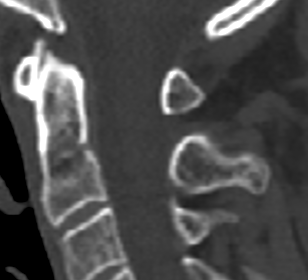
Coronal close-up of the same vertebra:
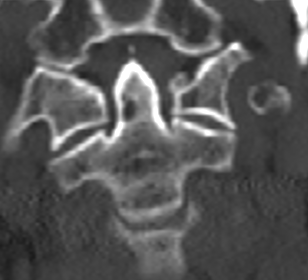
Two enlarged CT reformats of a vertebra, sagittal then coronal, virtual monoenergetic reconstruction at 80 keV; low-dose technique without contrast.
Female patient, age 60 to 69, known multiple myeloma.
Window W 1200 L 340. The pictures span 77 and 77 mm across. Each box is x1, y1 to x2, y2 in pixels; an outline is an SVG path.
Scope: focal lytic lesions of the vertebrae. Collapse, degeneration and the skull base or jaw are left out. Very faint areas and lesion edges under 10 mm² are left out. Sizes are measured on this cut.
The pictures show the cervical spine.
Centered on C2. Neighbors in view: C1, C3 and C4.
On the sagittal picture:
0.9 x 0.6 cm lytic lesion, outline M52 153L59 158H70L78 153L82 155L69 166L68 171L53 175L50 172Z.
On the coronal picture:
- 1.2 x 0.7 cm lytic lesion, outline M132 144L137 145L130 155L132 158H159L160 163L149 165L146 171L115 173L112 169L116 158Z.
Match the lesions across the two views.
Sagittal x1=50 y1=153 x2=82 y2=175 matches coronal x1=112 y1=144 x2=160 y2=173; AP 8 mm, transverse 12 mm, craniocaudal 7 mm.